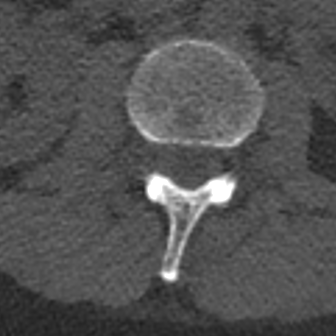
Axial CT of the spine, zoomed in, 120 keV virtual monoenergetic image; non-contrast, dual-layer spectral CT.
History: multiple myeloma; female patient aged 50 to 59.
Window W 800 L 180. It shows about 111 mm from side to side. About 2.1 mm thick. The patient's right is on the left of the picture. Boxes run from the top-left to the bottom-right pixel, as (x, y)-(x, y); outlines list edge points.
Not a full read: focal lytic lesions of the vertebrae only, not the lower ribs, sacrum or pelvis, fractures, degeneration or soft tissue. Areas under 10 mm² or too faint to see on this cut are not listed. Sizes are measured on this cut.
Lumbar spine.
Vertebra: (126, 41)-(264, 279).
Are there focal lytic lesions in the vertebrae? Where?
1.1 x 0.9 cm focal osteolytic lesion, at (173, 107)-(200, 137).
Summary: one focal osteolytic lesion.